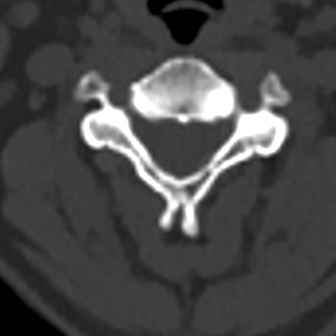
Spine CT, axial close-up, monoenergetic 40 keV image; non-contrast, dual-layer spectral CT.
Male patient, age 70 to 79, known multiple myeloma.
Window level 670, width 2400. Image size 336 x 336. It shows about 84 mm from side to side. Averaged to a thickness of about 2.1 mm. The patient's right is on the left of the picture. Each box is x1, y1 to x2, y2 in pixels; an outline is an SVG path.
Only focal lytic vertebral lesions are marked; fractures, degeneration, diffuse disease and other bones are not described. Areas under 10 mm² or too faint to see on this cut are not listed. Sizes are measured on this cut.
Cervical spine.
The vertebra's cross-section is at x1=73 y1=55 x2=287 y2=234.
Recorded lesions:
No lytic lesion was outlined on this cut.